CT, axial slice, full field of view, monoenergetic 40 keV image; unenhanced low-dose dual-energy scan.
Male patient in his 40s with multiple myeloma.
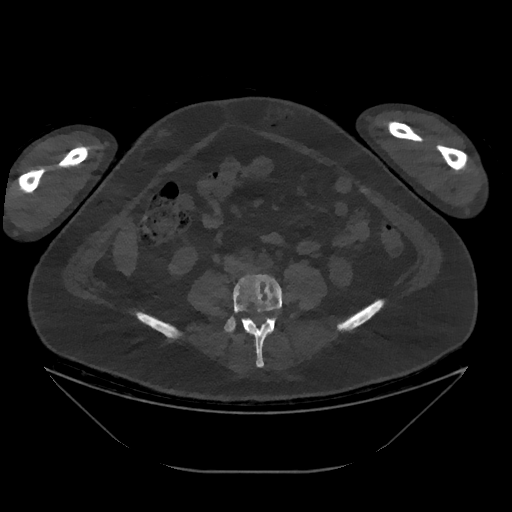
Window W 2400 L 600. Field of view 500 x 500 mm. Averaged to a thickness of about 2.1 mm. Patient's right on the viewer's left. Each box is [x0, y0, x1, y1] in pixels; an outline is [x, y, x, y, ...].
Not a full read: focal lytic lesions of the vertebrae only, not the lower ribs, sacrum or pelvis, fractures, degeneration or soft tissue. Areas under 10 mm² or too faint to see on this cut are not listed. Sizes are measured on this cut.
The slice lies in the lumbar spine.
Level: L4.
L4 lies at [224, 275, 281, 366].
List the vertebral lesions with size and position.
| Label | Size on this cut | Position |
|---|---|---|
| lytic lesion | 1.0 x 0.8 cm | [247, 302, 256, 310] |
| lytic lesion | 1.9 x 0.6 cm | [260, 282, 266, 300] |
| lytic lesion | 0.8 x 0.6 cm | in 2 parts (size of the first), [271, 297, 278, 303] and [269, 285, 273, 292] |